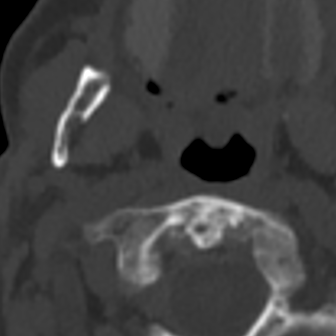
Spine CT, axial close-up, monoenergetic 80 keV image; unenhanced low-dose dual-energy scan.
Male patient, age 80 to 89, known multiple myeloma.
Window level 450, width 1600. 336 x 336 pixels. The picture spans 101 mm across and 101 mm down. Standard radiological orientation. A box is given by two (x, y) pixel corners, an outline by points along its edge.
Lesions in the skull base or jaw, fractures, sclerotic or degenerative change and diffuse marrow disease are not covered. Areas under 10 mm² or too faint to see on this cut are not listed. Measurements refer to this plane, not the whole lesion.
Levels in the slice: C1 and C2.
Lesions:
No focal lytic lesion is marked on this image.